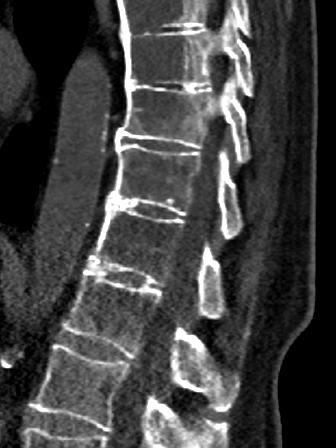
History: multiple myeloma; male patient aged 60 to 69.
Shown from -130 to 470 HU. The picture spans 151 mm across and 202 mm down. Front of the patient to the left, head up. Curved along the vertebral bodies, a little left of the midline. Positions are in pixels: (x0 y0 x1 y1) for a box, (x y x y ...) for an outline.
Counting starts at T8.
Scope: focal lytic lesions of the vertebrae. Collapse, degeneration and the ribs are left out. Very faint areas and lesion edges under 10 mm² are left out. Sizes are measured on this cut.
Sagittal reconstruction of a spine CT, standard (polyenergetic) image; non-contrast, dual-layer spectral CT.
Levels shown: T8 to L3.
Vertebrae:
T8: (118 0 250 33); T9: (121 15 254 95); T10: (116 79 250 162); T11: (109 145 242 237); T12: (90 200 224 317); L1: (62 268 239 411); L2: (30 345 228 447); L3: (23 428 106 447)
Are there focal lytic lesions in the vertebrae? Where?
- Partly shown lytic lesion, outline (127 0 180 0 182 14 160 26 130 26).
- 29 mm lytic lesion, outline (142 36 184 38 182 78 138 81 131 61 131 41).
- 22 mm lytic lesion, outline (142 89 168 92 176 97 176 109 171 113 169 120 161 120 161 129 158 134 146 131 136 115 144 108 134 105 133 94).
- 34 mm lytic lesion, outline (138 152 152 153 163 159 175 157 179 165 188 163 189 171 186 174 173 174 169 171 165 176 166 183 176 185 176 193 184 200 184 210 175 206 173 197 157 201 149 192 145 198 131 192 123 178 123 172 129 170 129 160).
- 34 mm lytic lesion, outline (121 213 154 223 175 224 167 250 163 252 165 257 159 260 160 274 123 265 103 248 109 238 110 225).
- 34 mm lytic lesion, outline (105 284 126 291 129 295 137 293 150 298 152 313 139 331 141 340 139 335 134 338 125 334 114 336 109 331 97 330 92 319 96 300 86 292 88 288 97 291).